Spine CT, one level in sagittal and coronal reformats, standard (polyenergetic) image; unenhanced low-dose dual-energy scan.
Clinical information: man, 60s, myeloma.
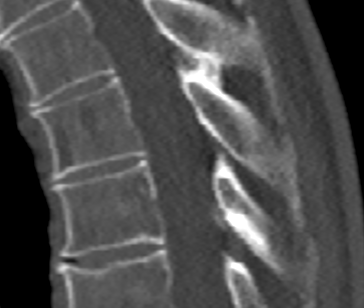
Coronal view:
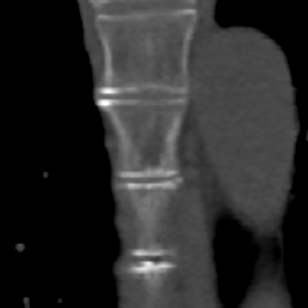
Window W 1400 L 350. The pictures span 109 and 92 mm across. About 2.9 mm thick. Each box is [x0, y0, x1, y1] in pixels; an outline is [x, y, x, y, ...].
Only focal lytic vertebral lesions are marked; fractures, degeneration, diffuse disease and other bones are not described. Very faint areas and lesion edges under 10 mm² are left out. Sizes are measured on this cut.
Region: thoracic spine.
Centered on T6. Neighbors in view: T4, T5, T7 and T8.
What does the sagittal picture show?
- Focal lytic lesion, 12 mm, outline [59, 126, 65, 130, 71, 142, 71, 164, 64, 167, 59, 164, 59, 150, 53, 132].
- Focal lytic lesion, 10 mm, outline [85, 106, 94, 112, 97, 134, 93, 137, 82, 124, 81, 113].
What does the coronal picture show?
- Focal lytic lesion, 6 mm, at [112, 52, 127, 69].
- Focal lytic lesion, 12 mm, outline [157, 126, 163, 130, 163, 153, 158, 164, 148, 164, 141, 148, 150, 131].
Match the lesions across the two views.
Sagittal [53, 126, 71, 167] matches coronal [141, 126, 163, 164]; AP 6 mm, transverse 7 mm, craniocaudal 12 mm.